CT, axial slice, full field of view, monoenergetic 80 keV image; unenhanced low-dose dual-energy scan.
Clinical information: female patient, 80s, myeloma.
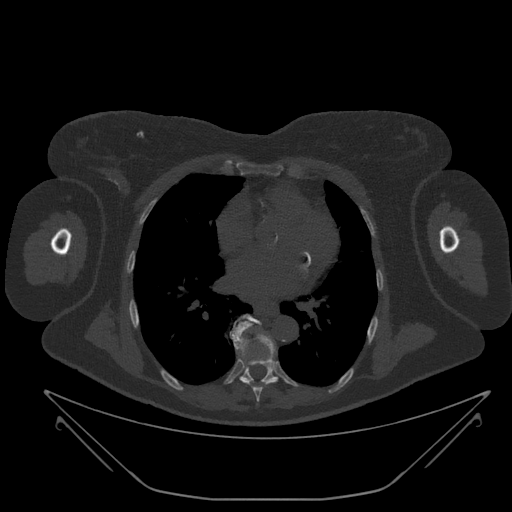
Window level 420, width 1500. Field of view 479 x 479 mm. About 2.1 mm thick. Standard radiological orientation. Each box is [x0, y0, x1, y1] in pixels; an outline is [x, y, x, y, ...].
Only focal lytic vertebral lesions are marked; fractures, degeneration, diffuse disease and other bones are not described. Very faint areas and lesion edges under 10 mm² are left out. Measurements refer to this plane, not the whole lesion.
Thoracic spine.
Findings:
No lytic lesion was outlined on this cut.